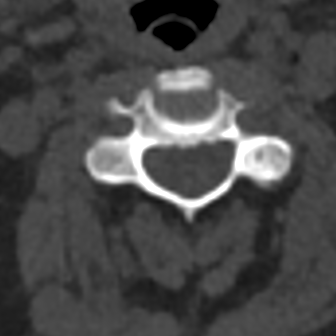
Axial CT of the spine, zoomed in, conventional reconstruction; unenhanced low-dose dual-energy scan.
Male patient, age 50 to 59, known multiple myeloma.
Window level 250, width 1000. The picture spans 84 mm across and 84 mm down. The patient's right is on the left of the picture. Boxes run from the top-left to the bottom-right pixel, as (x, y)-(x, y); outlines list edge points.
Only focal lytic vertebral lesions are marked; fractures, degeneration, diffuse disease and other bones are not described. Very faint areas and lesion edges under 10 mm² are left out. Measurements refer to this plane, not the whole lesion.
Cervical spine.
Levels in the slice: C2 and C3.
The vertebra's cross-section is at (87, 90)-(293, 217).
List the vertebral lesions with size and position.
No lytic lesion is recorded on this cut.